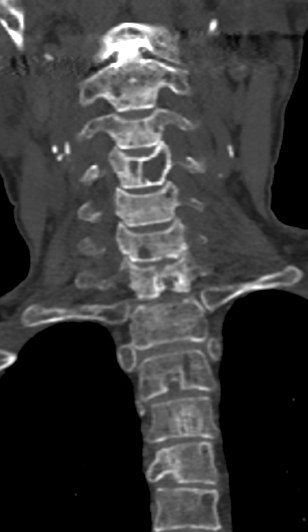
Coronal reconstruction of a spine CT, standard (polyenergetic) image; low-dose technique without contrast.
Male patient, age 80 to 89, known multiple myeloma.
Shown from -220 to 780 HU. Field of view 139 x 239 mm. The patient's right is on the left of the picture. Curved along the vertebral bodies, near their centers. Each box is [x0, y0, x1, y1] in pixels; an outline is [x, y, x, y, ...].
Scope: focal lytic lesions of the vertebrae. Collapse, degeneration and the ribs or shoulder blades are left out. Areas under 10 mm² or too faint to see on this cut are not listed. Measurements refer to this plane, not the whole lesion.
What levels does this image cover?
Levels shown: C1 to T5.
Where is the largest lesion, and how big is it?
17 x 12 mm focal osteolytic lesion, at [130, 153, 165, 180]; mean about 80 HU.
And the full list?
- 17 x 12 mm focal osteolytic lesion, at [130, 153, 165, 180]; mean about 80 HU.
- 6 x 5 mm focal osteolytic lesion, at [138, 246, 150, 257].
- 7 x 6 mm focal osteolytic lesion, at [118, 270, 130, 285].
- 6 x 4 mm focal osteolytic lesion, at [163, 278, 172, 287].
- 5 x 2 mm focal osteolytic lesion, at [143, 380, 148, 391].
- 12 x 5 mm focal osteolytic lesion, at [183, 355, 196, 380].
- 7 x 4 mm focal osteolytic lesion, at [151, 464, 163, 475].
- 10 x 6 mm focal osteolytic lesion, at [201, 493, 213, 514].